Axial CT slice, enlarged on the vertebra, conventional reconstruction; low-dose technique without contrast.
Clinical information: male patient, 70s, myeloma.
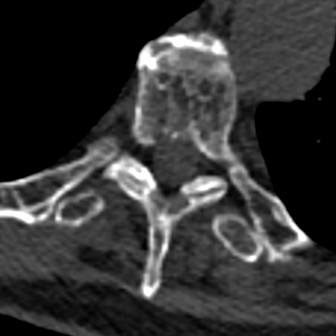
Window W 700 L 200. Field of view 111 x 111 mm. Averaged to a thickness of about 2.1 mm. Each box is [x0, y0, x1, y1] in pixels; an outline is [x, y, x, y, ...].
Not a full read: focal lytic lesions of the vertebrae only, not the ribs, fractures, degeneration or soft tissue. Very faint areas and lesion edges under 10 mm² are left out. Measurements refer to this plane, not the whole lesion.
Thoracic spine.
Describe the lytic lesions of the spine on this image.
13 x 6 mm focal lytic lesion, in 3 parts (size of the first), outline [178, 76, 182, 80, 185, 94, 194, 97, 199, 102, 196, 109, 192, 101, 186, 107, 182, 107, 174, 100, 171, 83], outline [220, 84, 226, 88, 226, 91, 217, 117, 215, 117, 206, 105] and [201, 81, 210, 95].